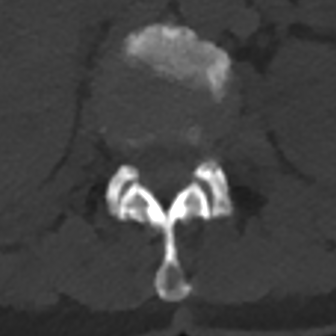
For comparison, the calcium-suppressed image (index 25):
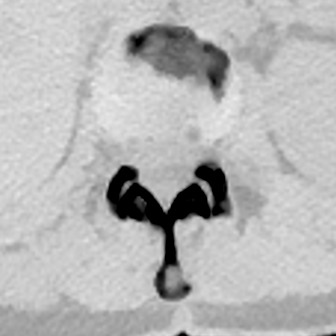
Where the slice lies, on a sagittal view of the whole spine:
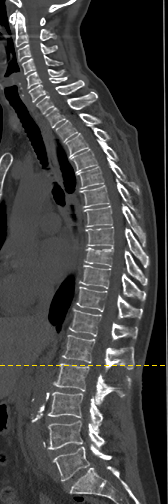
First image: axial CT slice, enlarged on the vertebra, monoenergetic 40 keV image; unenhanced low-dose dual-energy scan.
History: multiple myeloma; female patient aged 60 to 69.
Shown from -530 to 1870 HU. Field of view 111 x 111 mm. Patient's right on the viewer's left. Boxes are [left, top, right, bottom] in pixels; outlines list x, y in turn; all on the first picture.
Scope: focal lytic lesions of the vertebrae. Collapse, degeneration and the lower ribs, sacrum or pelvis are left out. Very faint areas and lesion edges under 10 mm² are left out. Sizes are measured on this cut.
Levels in the slice: L1 and L2.
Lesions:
No lytic lesion was outlined on this cut.